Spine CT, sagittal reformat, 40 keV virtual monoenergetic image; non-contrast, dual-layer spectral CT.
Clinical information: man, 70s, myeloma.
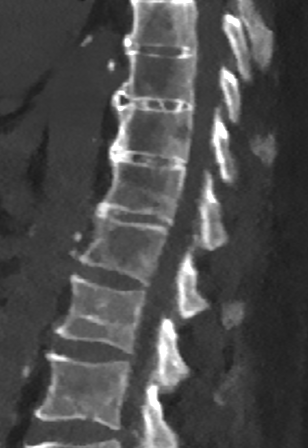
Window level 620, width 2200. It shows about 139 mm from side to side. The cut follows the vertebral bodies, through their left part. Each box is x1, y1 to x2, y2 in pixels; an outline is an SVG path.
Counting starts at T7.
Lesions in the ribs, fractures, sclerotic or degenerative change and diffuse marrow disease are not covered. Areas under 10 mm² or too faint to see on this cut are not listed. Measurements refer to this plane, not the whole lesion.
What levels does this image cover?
Vertebrae in view: T7 to L3.
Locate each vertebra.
T7: x1=238 y1=0 x2=271 y2=67; T8: x1=123 y1=0 x2=250 y2=77; T9: x1=113 y1=49 x2=274 y2=161; T10: x1=112 y1=99 x2=235 y2=181; T11: x1=99 y1=151 x2=224 y2=250; T12: x1=79 y1=212 x2=241 y2=323; L1: x1=55 y1=275 x2=221 y2=400; L2: x1=36 y1=353 x2=176 y2=447; L3: x1=25 y1=441 x2=120 y2=447
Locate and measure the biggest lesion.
Osteolytic lesion, 22 by 15 mm, at x1=134 y1=57 x2=172 y2=95.
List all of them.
- Osteolytic lesion, 22 by 15 mm, at x1=134 y1=57 x2=172 y2=95.
- Osteolytic lesion, 18 by 12 mm, at x1=131 y1=118 x2=158 y2=149.
- Osteolytic lesion, 7 by 5 mm, at x1=177 y1=125 x2=187 y2=137.
- Osteolytic lesion, 12 by 7 mm, at x1=123 y1=167 x2=146 y2=185.